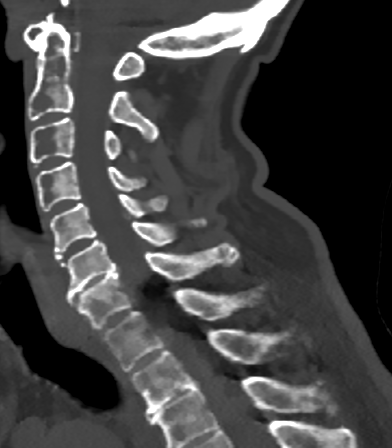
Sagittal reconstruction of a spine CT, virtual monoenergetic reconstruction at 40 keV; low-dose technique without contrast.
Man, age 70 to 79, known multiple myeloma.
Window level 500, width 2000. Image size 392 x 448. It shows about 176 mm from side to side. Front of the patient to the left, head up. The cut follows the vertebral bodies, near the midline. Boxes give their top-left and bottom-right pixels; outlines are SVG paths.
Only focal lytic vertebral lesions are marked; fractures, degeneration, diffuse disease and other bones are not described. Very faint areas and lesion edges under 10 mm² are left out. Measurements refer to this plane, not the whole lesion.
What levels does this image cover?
Vertebrae in view: C1 to T4.
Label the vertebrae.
C1: x1=22 y1=15 x2=143 y2=80; C2: x1=27 y1=23 x2=158 y2=140; C3: x1=29 y1=118 x2=119 y2=162; C4: x1=35 y1=162 x2=145 y2=211; C5: x1=51 y1=195 x2=167 y2=258; C6: x1=61 y1=221 x2=200 y2=302; C7: x1=77 y1=245 x2=238 y2=328; T1: x1=105 y1=289 x2=262 y2=370; T2: x1=131 y1=330 x2=278 y2=414; T3: x1=150 y1=377 x2=334 y2=447; T4: x1=196 y1=421 x2=356 y2=447
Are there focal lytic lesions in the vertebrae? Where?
Focal lytic lesion, 1.5 x 0.9 cm, seen as 2 separate areas, of which the first was measured, outline M43 80L49 83L44 93L52 103L42 111H36L33 107V100L42 89Z and x1=44 y1=56 x2=65 y2=76.
Focal lytic lesion, 1.5 x 1.0 cm, at x1=35 y1=127 x2=56 y2=156.
Focal lytic lesion, 1.3 x 0.5 cm, at x1=42 y1=175 x2=54 y2=203.
Focal lytic lesion, 0.8 x 0.6 cm, at x1=92 y1=300 x2=104 y2=315.
Focal lytic lesion, 0.6 x 0.4 cm, at x1=121 y1=354 x2=131 y2=362.
Focal lytic lesion, 1.2 x 0.4 cm, at x1=161 y1=370 x2=185 y2=382.
Focal lytic lesion, 0.6 x 0.4 cm, at x1=172 y1=427 x2=184 y2=440.